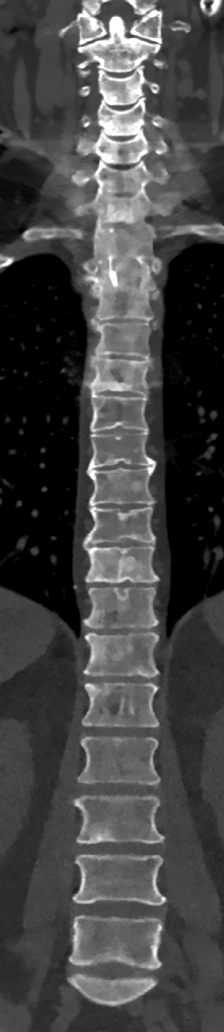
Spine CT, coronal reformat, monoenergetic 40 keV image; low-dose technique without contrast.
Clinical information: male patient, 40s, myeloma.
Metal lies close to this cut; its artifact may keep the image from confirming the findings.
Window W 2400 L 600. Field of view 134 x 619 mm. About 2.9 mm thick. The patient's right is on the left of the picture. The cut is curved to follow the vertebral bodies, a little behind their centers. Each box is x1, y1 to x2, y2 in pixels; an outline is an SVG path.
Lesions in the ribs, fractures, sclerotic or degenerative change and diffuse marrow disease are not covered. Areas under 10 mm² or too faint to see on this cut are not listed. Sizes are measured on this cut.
The image shows C1 to L5.
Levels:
C1: x1=59 y1=10 x2=189 y2=44; C2: x1=78 y1=17 x2=165 y2=71; C3: x1=79 y1=65 x2=159 y2=104; C4: x1=82 y1=98 x2=165 y2=135; C5: x1=78 y1=130 x2=167 y2=163; C6: x1=72 y1=161 x2=168 y2=192; C7: x1=73 y1=189 x2=170 y2=221; T1: x1=93 y1=221 x2=153 y2=264; T2: x1=93 y1=258 x2=150 y2=305; T3: x1=96 y1=293 x2=152 y2=319; T4: x1=96 y1=323 x2=150 y2=357; T5: x1=90 y1=358 x2=147 y2=393; T6: x1=90 y1=394 x2=147 y2=431; T7: x1=88 y1=432 x2=154 y2=469; T8: x1=89 y1=468 x2=154 y2=505; T9: x1=85 y1=507 x2=155 y2=543; T10: x1=86 y1=547 x2=158 y2=582; T11: x1=84 y1=588 x2=158 y2=627; T12: x1=83 y1=633 x2=159 y2=676; L1: x1=82 y1=683 x2=158 y2=726; L2: x1=78 y1=737 x2=159 y2=783; L3: x1=75 y1=796 x2=163 y2=843; L4: x1=73 y1=855 x2=165 y2=904; L5: x1=69 y1=916 x2=162 y2=968
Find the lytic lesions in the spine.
[{"label": "osteolytic lesion", "size": "6 mm", "location": "x1=98 y1=474 x2=107 y2=479"},
{"label": "osteolytic lesion", "size": "7 mm", "location": "x1=105 y1=613 x2=116 y2=621"},
{"label": "osteolytic lesion", "size": "14 mm", "location": "x1=104 y1=693 x2=120 y2=714"}]